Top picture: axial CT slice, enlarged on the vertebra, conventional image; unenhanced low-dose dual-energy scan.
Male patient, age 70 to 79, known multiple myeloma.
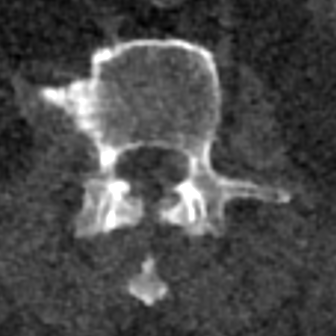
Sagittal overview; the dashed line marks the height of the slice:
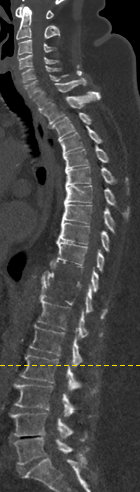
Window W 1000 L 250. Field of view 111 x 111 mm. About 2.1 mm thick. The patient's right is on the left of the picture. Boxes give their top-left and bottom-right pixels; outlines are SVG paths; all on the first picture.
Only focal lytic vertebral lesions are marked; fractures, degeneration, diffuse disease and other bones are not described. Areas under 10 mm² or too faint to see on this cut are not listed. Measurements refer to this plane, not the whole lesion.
The slice cuts parts of L1 and L2.
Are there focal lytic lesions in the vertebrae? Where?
No focal lytic lesion is marked on this image.